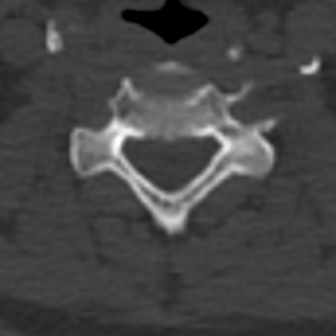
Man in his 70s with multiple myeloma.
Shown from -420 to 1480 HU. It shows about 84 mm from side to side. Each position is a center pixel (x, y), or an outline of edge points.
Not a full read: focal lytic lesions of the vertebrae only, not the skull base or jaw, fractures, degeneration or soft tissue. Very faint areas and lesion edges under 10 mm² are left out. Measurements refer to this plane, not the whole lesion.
Axial CT of the spine, zoomed in, conventional reconstruction; non-contrast, dual-layer spectral CT.
The slice lies in the cervical spine.
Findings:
No lytic lesion is recorded on this cut.